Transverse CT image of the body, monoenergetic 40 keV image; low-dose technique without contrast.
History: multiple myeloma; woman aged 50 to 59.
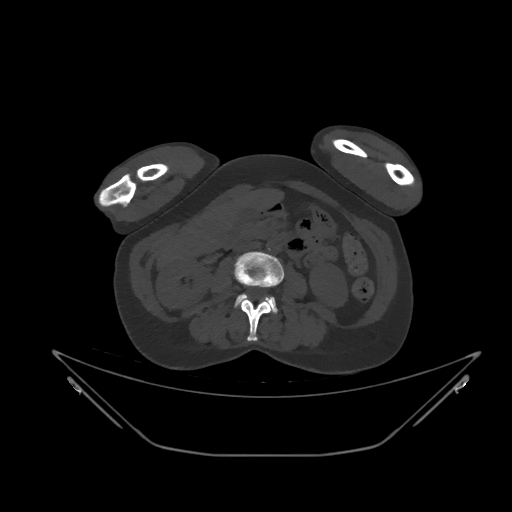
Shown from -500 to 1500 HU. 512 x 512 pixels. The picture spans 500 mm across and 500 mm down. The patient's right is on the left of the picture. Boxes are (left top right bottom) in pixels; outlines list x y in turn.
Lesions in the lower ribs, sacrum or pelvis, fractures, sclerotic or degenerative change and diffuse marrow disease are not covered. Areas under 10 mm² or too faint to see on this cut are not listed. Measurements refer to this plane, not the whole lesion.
Region: lumbar spine.
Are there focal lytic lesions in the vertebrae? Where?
No focal lytic lesion is marked on this image.